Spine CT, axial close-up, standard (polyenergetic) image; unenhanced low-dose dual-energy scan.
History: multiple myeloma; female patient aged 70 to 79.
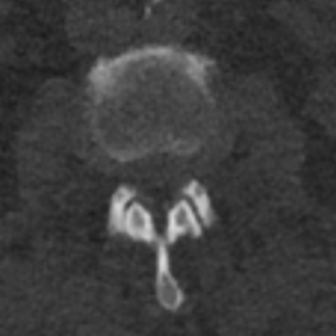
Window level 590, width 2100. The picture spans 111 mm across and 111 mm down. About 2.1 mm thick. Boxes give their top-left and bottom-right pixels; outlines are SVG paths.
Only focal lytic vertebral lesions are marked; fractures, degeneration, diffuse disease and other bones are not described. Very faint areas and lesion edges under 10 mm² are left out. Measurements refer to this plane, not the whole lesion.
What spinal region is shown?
The slice lies in the lumbar spine.
Levels in the slice: L2 and L3.
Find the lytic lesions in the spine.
No focal lytic lesion is marked on this image.